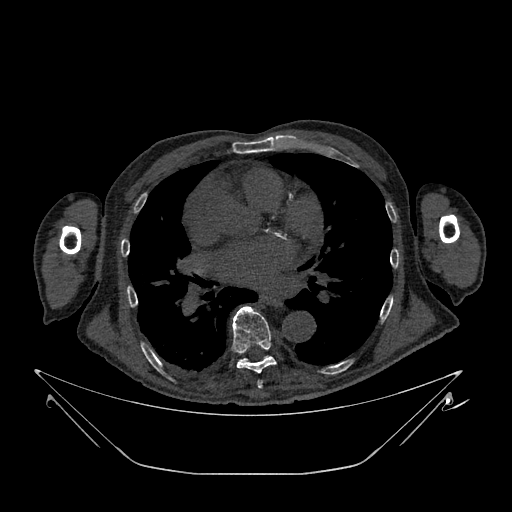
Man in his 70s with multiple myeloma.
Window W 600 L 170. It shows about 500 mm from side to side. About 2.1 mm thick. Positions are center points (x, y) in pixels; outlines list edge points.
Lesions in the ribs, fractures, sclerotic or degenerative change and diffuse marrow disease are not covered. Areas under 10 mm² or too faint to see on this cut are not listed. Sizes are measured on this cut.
Axial CT slice of the trunk, conventional image; low-dose, no contrast.
Region: thoracic spine.
Levels in the slice: T7 and T8.
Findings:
20 x 12 mm focal lytic lesion, at center (253, 321).
Summary: one focal lytic lesion.